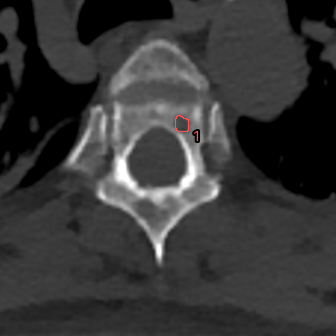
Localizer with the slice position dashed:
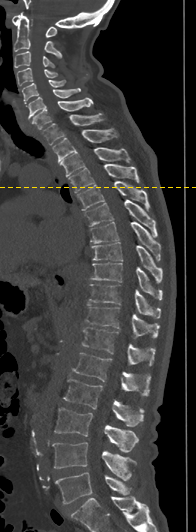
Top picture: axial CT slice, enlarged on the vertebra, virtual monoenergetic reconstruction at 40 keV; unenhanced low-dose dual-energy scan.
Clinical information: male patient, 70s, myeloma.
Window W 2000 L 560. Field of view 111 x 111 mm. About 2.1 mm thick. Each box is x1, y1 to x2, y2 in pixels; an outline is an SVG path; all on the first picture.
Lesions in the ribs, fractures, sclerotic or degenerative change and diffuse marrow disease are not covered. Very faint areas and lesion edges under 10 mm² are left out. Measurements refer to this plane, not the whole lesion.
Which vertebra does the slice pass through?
Levels in the slice: T4 and T5.
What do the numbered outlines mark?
1. 6 mm osteolytic lesion, at x1=176 y1=116 x2=187 y2=130.